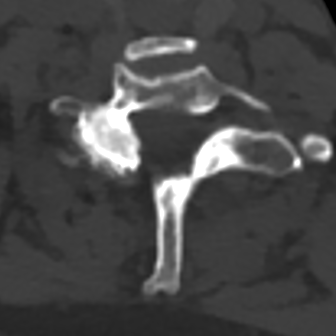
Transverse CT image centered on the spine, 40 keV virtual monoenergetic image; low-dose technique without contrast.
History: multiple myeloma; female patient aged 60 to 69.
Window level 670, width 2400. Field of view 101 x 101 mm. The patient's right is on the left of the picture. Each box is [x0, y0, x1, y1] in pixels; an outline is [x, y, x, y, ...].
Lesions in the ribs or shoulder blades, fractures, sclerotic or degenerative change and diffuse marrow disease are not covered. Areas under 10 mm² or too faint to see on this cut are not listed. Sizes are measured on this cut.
The slice lies in the cervical and thoracic spine.
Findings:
- Focal lytic lesion, 9 x 6 mm, at [173, 86, 195, 108].
- Focal lytic lesion, 9 x 3 mm, at [199, 73, 221, 95].